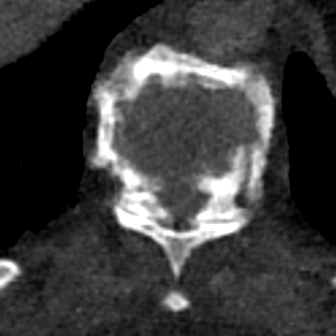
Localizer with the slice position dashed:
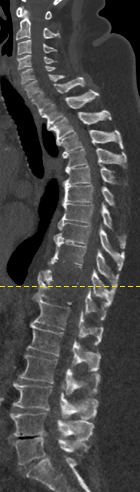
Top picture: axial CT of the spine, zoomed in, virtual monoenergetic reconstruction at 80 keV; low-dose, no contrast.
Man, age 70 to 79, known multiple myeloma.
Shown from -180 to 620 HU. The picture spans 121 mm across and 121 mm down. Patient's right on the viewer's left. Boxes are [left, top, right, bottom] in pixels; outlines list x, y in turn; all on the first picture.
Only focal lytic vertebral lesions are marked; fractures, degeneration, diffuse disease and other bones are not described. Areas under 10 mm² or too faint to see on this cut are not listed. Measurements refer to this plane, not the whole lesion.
Levels in the slice: T9, T10 and T11.
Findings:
- Osteolytic lesion, 54 x 34 mm, outline [150, 84, 195, 93, 200, 87, 214, 100, 216, 89, 229, 89, 244, 119, 252, 107, 260, 136, 229, 151, 222, 171, 210, 161, 196, 160, 194, 168, 148, 177, 112, 147, 112, 139, 115, 129, 121, 137, 125, 128, 117, 104, 123, 100, 125, 112, 132, 113, 134, 100].